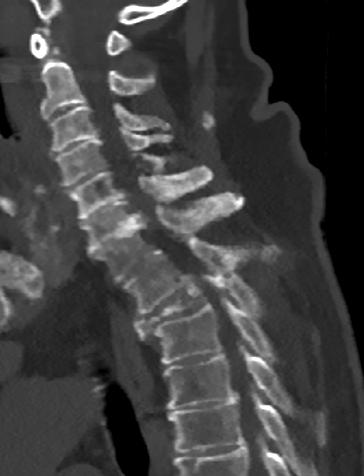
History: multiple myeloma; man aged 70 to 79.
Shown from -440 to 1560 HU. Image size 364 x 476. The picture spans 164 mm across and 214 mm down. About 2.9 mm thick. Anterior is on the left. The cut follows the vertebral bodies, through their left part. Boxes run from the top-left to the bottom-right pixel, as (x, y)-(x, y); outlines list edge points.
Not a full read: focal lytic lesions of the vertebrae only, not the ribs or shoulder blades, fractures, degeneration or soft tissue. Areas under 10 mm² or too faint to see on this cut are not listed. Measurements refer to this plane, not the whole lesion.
Sagittal CT reformat of the spine, monoenergetic 40 keV image; low-dose technique without contrast.
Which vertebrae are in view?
The image shows C1 to T6.
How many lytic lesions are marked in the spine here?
Two focal lytic lesions.
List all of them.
- 7 mm focal lytic lesion, at (95, 181)-(103, 195).
- 6 mm focal lytic lesion, at (190, 380)-(199, 390).